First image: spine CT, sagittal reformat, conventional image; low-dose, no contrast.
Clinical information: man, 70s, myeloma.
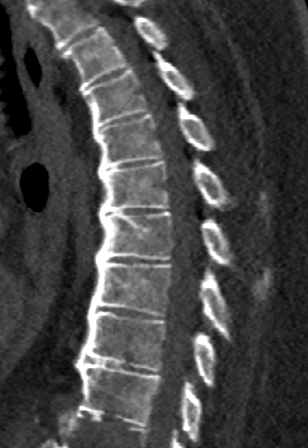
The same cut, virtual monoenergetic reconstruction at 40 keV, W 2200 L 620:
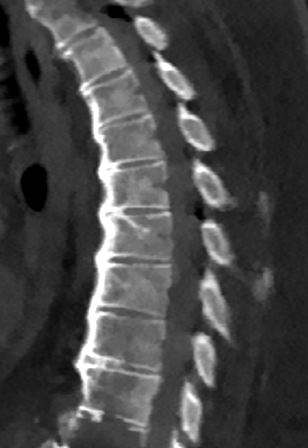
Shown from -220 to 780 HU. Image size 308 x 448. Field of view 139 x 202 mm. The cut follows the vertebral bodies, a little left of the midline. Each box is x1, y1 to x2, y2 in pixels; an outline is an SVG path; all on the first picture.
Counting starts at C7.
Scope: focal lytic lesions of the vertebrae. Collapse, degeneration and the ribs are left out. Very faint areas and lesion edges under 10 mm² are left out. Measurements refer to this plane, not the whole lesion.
The image shows C7 to T10.
Lesions:
| Finding | Size | Location |
|---|---|---|
| focal lytic lesion | partly visible | outline M85 423H93L103 428L124 427L137 432L138 447H70V442L78 435Z |